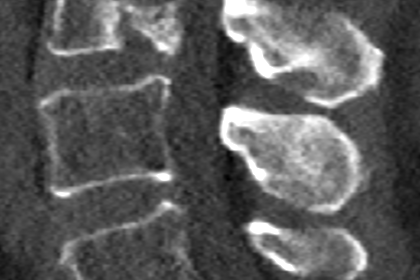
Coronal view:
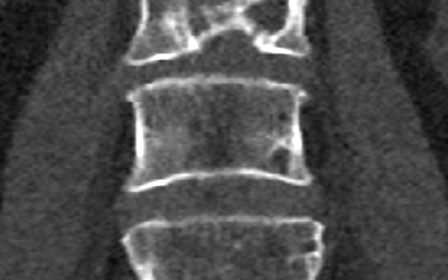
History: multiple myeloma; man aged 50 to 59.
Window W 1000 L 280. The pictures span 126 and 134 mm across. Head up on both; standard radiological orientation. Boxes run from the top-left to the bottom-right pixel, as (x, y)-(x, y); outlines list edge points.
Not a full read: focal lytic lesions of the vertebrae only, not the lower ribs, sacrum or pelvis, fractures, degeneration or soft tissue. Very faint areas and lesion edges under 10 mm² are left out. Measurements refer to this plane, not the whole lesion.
Spine CT, one level in sagittal and coronal reformats, conventional image; non-contrast, dual-layer spectral CT.
Lumbar spine.
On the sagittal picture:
- 0.9 x 0.5 cm focal osteolytic lesion, in 2 parts (size of the first), (119, 13)-(140, 41) and (136, 0)-(170, 5).
- 1.6 x 0.8 cm focal osteolytic lesion, at (133, 119)-(164, 170).
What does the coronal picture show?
- Partly shown focal osteolytic lesion, in 3 parts, (249, 0)-(285, 29), outline (188, 0) (225, 0) (214, 5) (205, 3) (201, 6) (200, 13) (207, 26) (197, 32) (192, 30) (188, 21) and (218, 32)-(244, 43).
- 1.8 x 1.3 cm focal osteolytic lesion, at (201, 109)-(245, 167).
- 0.7 x 0.4 cm focal osteolytic lesion, at (273, 150)-(286, 172).
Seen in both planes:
The lesion at (133, 119)-(164, 170) (sagittal) is the one at (201, 109)-(245, 167) (coronal): 9 mm front to back, 13 mm side to side, 18 mm tall.